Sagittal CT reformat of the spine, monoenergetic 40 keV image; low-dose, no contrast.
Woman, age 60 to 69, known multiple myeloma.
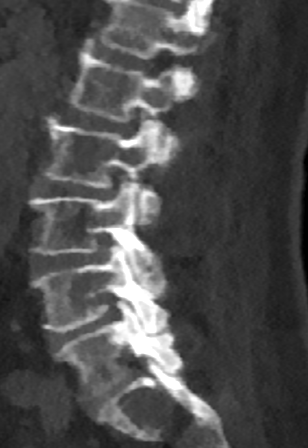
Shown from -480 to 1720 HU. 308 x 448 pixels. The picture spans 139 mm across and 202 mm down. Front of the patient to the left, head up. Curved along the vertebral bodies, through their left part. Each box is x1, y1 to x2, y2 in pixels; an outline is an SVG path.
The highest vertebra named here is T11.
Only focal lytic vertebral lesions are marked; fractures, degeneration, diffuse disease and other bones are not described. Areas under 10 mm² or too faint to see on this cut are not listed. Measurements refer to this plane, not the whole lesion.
The image shows T11 to L5.
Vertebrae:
T11: x1=172 y1=0 x2=213 y2=26
T12: x1=100 y1=0 x2=214 y2=91
L1: x1=69 y1=38 x2=186 y2=162
L2: x1=46 y1=119 x2=162 y2=223
L3: x1=30 y1=183 x2=164 y2=294
L4: x1=32 y1=246 x2=166 y2=331
L5: x1=56 y1=303 x2=181 y2=397
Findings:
2.5 x 1.7 cm osteolytic lesion, outline M97 68L100 75H105L107 72L126 75L127 85L133 88L131 97L116 106H93L89 100L81 102L82 93L87 83H91L94 87L95 96L98 100L113 90L99 79L96 71Z. Osteolytic lesion, 2.8 x 1.8 cm, outline M72 135L93 136L109 140L120 150L108 160L98 164L92 172L81 175L74 171L65 175L63 174V166L74 159L68 150L74 141Z. 2.4 x 2.0 cm osteolytic lesion, outline M61 202H64V207L69 210L70 214H76L80 211V205L78 203L74 206L72 202L90 205V215L94 217L98 225L86 226L85 231L88 234L83 242L88 245L87 247L84 248L72 241L65 243L64 239H59L57 236L50 238V232L54 230V221L60 219L56 216V208Z. Osteolytic lesion, 2.4 x 1.5 cm, at x1=68 y1=271 x2=112 y2=313. 0.5 x 0.3 cm osteolytic lesion, at x1=102 y1=367 x2=109 y2=377.
Summary: five osteolytic lesions. Largest: 2.8 x 1.8 cm.